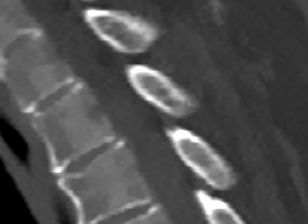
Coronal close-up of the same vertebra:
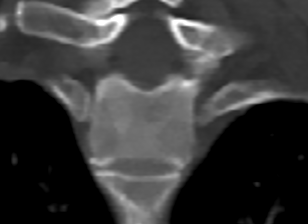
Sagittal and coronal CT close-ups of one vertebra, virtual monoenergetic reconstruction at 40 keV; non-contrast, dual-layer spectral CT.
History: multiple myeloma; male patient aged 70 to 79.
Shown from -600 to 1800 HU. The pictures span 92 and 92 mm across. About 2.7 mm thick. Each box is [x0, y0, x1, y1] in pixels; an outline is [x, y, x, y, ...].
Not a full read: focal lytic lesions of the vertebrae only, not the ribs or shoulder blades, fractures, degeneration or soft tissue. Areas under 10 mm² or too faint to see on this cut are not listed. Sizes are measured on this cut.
Region: cervical and thoracic spine.
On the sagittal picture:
No lytic lesion is recorded on this cut.
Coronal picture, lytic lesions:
No focal lytic lesion is marked on this image.